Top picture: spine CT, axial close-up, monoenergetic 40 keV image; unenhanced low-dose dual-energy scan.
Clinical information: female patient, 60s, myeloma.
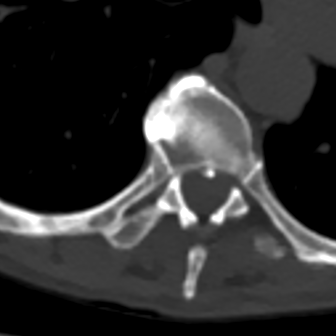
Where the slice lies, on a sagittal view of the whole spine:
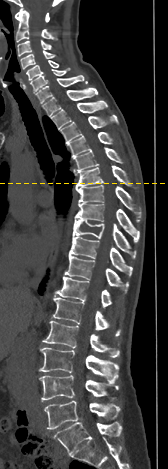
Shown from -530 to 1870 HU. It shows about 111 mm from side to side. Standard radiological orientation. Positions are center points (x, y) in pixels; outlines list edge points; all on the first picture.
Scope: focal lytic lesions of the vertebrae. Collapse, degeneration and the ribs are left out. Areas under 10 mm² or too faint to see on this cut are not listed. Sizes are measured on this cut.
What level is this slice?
The slice cuts parts of T6 and T7.
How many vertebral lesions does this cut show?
No lytic lesion was outlined on this cut.